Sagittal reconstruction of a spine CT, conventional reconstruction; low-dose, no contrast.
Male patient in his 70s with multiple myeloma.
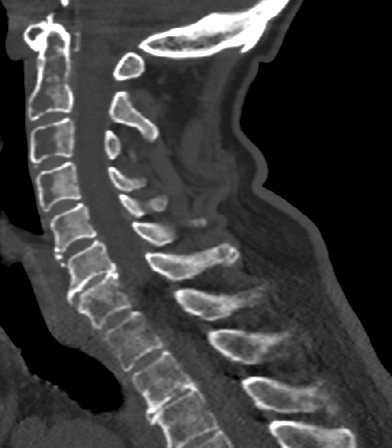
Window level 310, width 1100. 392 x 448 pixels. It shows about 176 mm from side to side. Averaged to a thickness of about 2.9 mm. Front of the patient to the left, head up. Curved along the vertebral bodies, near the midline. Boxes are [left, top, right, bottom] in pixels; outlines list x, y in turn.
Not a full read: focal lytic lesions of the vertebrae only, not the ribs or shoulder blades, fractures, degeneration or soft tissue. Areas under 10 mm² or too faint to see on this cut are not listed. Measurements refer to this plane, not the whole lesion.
Vertebrae in view: C1 to T4.
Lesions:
Focal lytic lesion, 1.5 x 0.9 cm, seen as 2 separate areas, of which the first was measured, outline [43, 80, 49, 83, 44, 93, 52, 103, 42, 111, 36, 111, 33, 107, 33, 100, 42, 89] and [44, 56, 65, 76].
Focal lytic lesion, 1.5 x 1.0 cm, at [35, 127, 56, 156].
Focal lytic lesion, 1.3 x 0.5 cm, at [42, 175, 54, 203].
Focal lytic lesion, 0.8 x 0.6 cm, at [92, 300, 104, 315].
Focal lytic lesion, 0.6 x 0.4 cm, at [121, 354, 131, 362].
Focal lytic lesion, 1.2 x 0.4 cm, at [161, 370, 185, 382].
Focal lytic lesion, 0.6 x 0.4 cm, at [172, 427, 184, 440].